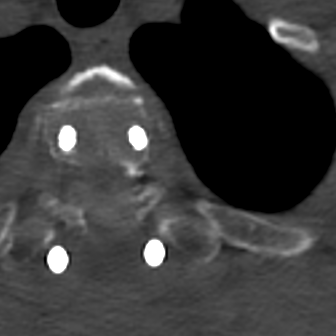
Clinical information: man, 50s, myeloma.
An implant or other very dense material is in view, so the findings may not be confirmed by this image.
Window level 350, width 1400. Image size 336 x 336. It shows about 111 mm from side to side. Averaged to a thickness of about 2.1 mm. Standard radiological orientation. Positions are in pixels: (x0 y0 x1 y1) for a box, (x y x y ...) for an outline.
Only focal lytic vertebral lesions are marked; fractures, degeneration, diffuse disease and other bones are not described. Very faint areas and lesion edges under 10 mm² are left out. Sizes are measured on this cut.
Spine CT, axial close-up, standard (polyenergetic) image; low-dose, no contrast.
The slice lies in the thoracic spine.
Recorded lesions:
No lytic lesion is recorded on this cut.